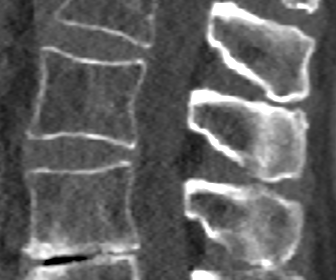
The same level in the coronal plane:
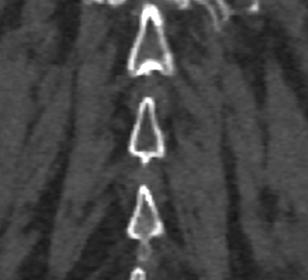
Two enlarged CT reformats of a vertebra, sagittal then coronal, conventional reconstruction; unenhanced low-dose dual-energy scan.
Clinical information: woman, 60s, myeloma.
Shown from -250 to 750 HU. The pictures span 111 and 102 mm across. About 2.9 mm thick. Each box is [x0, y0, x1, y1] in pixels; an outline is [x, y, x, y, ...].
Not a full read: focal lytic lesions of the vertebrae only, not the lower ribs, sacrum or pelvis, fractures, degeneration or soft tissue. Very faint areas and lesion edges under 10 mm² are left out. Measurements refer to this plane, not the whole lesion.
The pictures show the thoracic and lumbar spine.
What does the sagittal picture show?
| Finding | Size | Location |
|---|---|---|
| focal osteolytic lesion | partly shown | [102, 0, 126, 19] |
| focal osteolytic lesion | 8 x 7 mm | [40, 109, 62, 130] |
| focal osteolytic lesion | 17 x 11 mm | [49, 69, 86, 111] |
| focal osteolytic lesion | 12 x 7 mm | [217, 116, 249, 149] |
| focal osteolytic lesion | 23 x 7 mm | [106, 168, 127, 237] |
| focal osteolytic lesion | partly shown | [99, 271, 113, 279] |
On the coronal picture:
| Finding | Size | Location |
|---|---|---|
| focal osteolytic lesion | 11 x 5 mm | [140, 117, 154, 149] |
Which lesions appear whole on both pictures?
The lesion at [217, 116, 249, 149] (sagittal) is the one at [140, 117, 154, 149] (coronal): 11 mm front to back, 5 mm side to side, 11 mm tall.